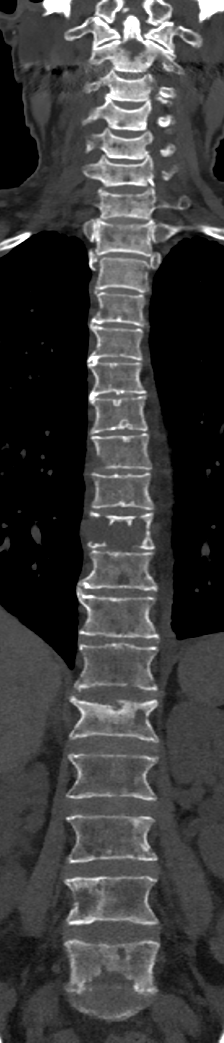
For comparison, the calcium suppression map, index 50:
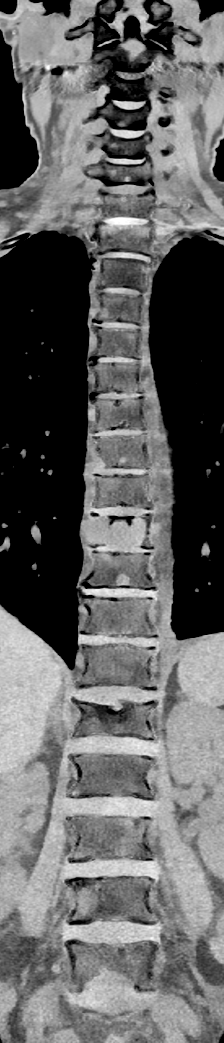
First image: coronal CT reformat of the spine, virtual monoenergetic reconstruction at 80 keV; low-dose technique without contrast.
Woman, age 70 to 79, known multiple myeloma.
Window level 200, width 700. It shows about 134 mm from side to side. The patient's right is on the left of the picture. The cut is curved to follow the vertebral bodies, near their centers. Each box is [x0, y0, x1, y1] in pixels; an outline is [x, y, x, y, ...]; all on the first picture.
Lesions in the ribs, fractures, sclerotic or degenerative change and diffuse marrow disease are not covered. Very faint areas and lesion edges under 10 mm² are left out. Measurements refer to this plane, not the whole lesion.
Vertebrae in view: C1 to L5.
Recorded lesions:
15 x 11 mm osteolytic lesion, at [120, 39, 144, 57]. 5 x 4 mm osteolytic lesion, at [123, 175, 129, 181]. 10 x 8 mm osteolytic lesion, at [103, 227, 115, 240]. 6 x 5 mm osteolytic lesion, at [100, 308, 107, 317]. 7 x 5 mm osteolytic lesion, at [95, 457, 105, 467]. Osteolytic lesion, 4 x 3 mm, at [100, 491, 106, 496]. 34 x 18 mm osteolytic lesion, outline [100, 516, 106, 517, 109, 525, 112, 525, 115, 521, 123, 521, 128, 526, 133, 523, 134, 518, 138, 517, 145, 523, 145, 537, 139, 545, 108, 544, 105, 541, 93, 542, 95, 519]. Osteolytic lesion, 8 x 3 mm, at [103, 555, 114, 564]. Osteolytic lesion, 8 x 6 mm, at [117, 574, 128, 584]. 10 x 9 mm osteolytic lesion, at [108, 659, 123, 674]. Osteolytic lesion, 10 x 7 mm, at [134, 710, 145, 724]. 6 x 3 mm osteolytic lesion, at [85, 846, 91, 852]. 16 x 10 mm osteolytic lesion, at [79, 889, 95, 914]. Osteolytic lesion, 22 x 11 mm, outline [102, 965, 108, 971, 115, 971, 123, 975, 128, 981, 121, 983, 95, 981, 92, 978, 99, 975, 102, 972]. 12 x 7 mm osteolytic lesion, in 2 parts (size of the first), [131, 952, 148, 964] and [118, 952, 125, 959].
Total: 15 osteolytic lesions. Largest: 34 x 18 mm.